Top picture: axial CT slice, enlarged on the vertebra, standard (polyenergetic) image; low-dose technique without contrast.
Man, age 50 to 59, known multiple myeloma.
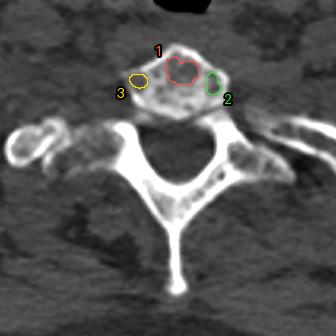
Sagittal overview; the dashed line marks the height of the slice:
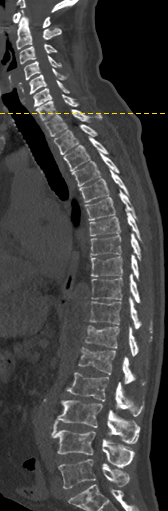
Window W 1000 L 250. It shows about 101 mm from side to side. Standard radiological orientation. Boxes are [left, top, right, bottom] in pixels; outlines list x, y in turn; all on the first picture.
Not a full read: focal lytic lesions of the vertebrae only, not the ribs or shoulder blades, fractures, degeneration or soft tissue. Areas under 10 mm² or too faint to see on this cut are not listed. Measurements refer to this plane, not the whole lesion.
The slice cuts parts of C7 and T1.
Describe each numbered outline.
1. 10 by 8 mm lytic lesion, at [167, 57, 197, 83].
2. 6 by 3 mm lytic lesion, at [208, 73, 219, 93].
3. 5 by 4 mm lytic lesion, at [130, 75, 146, 87].